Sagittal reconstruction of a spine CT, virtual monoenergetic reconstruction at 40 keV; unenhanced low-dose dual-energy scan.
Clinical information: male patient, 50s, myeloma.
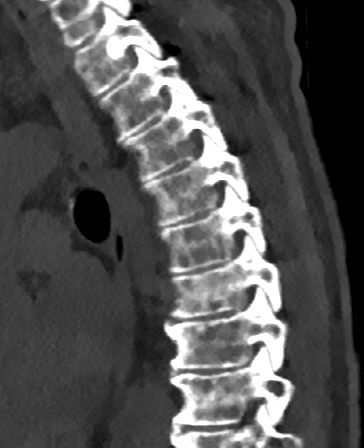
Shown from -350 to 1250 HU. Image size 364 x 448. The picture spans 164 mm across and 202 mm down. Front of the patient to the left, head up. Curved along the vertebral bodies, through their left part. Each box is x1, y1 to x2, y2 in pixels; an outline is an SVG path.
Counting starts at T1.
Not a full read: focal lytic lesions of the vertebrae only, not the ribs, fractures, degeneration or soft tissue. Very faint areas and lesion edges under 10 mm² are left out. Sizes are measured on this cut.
Levels shown: T1 to T10.
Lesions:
Focal osteolytic lesion, 9 by 7 mm, seen as 2 separate areas, of which the first was measured, x1=58 y1=4 x2=78 y2=19 and x1=65 y1=26 x2=84 y2=37.
Focal osteolytic lesion, 10 by 6 mm, seen as 2 separate areas, of which the first was measured, x1=90 y1=69 x2=106 y2=83 and x1=89 y1=56 x2=99 y2=61.
Focal osteolytic lesion, 22 by 16 mm, outline M128 89L139 90L133 94L139 98L141 103L157 101L159 104L153 112H147L143 120L137 119V123L133 126L128 124V109L120 108L117 106H120V103L111 101V96L131 95L132 94Z.
Focal osteolytic lesion, 13 by 7 mm, at x1=150 y1=149 x2=177 y2=163.
Focal osteolytic lesion, 15 by 10 mm, seen as 2 separate areas, of which the first was measured, outline M178 176H190V182L186 188L177 189V194L174 196L176 198H172L170 197V194L159 185L162 181H170Z and x1=197 y1=192 x2=209 y2=206.
Focal osteolytic lesion, 17 by 11 mm, seen as 3 separate areas, of which the first was measured, outline M217 234L222 237V244L225 251L224 257L212 258L203 262H195L191 257L190 250L203 244H209L217 251L218 245L214 239Z, x1=185 y1=228 x2=211 y2=241 and x1=179 y1=257 x2=188 y2=266.
Focal osteolytic lesion, 5 by 3 mm, at x1=210 y1=303 x2=220 y2=309.
Focal osteolytic lesion, 11 by 7 mm, seen as 2 separate areas, of which the first was measured, x1=215 y1=344 x2=239 y2=361 and x1=199 y1=327 x2=217 y2=340.
Focal osteolytic lesion, 5 by 3 mm, at x1=229 y1=323 x2=239 y2=329.
Focal osteolytic lesion, 12 by 6 mm, seen as 2 separate areas, of which the first was measured, x1=214 y1=405 x2=239 y2=417 and x1=193 y1=380 x2=211 y2=393.
Focal osteolytic lesion, partly visible, at x1=200 y1=436 x2=220 y2=447.